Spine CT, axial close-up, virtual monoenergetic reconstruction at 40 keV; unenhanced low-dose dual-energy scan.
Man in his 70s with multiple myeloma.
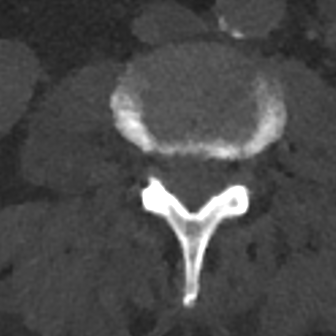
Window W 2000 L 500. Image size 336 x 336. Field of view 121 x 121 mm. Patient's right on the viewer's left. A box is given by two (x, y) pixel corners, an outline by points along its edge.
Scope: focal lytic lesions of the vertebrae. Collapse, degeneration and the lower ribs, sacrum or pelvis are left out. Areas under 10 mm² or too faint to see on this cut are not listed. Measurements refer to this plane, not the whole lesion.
The slice lies in the lumbar spine.
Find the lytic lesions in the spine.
No focal lytic lesion is marked on this image.